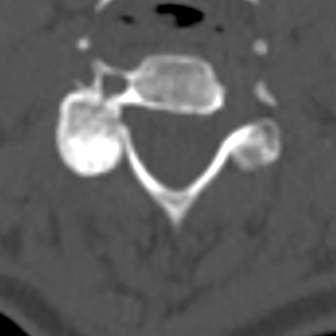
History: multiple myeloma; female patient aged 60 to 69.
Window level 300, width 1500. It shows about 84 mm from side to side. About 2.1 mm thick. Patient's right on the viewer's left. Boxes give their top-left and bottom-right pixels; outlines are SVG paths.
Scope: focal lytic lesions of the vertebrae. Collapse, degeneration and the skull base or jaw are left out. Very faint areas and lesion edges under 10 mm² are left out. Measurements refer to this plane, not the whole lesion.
Spine CT, axial close-up, conventional reconstruction; unenhanced low-dose dual-energy scan.
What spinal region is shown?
Region: cervical spine.
The slice cuts parts of C4 and C5.
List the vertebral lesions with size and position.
No lytic lesion was outlined on this cut.